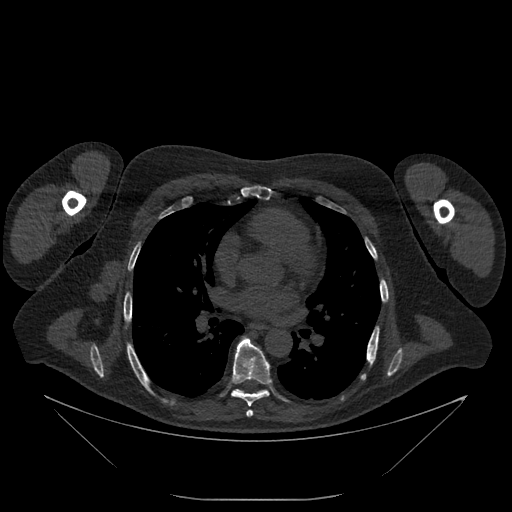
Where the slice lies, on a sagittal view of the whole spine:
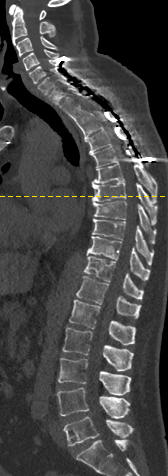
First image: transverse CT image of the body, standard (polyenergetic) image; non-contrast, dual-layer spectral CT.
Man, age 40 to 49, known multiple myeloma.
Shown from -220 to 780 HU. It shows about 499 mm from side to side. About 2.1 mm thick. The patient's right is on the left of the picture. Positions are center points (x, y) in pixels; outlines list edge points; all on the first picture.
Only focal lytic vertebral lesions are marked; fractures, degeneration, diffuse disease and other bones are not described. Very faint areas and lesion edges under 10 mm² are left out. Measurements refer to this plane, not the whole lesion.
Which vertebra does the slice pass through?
This is T7.
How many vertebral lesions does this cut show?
No focal lytic lesion is marked on this image.